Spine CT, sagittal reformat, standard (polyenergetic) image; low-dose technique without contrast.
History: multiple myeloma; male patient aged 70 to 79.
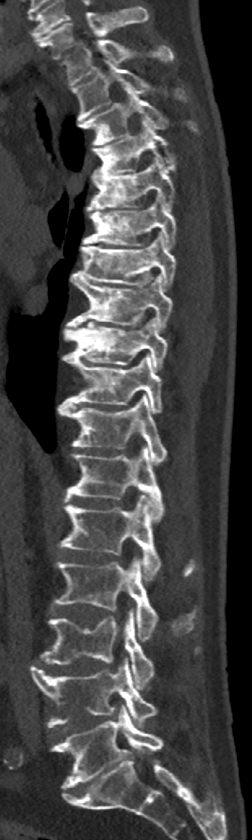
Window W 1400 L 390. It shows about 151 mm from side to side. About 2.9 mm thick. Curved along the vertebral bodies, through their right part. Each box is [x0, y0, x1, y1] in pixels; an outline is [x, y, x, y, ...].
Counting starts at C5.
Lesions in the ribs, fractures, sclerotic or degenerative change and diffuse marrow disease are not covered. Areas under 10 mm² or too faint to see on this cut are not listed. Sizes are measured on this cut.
Levels shown: C5 to L5.
Findings:
Osteolytic lesion, 6 x 4 mm, at [158, 148, 164, 156]. 8 x 7 mm osteolytic lesion, at [135, 195, 146, 206]. 6 x 4 mm osteolytic lesion, at [136, 235, 143, 241]. Osteolytic lesion, 8 x 4 mm, at [115, 519, 121, 530]. Osteolytic lesion, 19 x 12 mm, at [63, 631, 93, 651]. Osteolytic lesion, 25 x 22 mm, outline [70, 680, 79, 680, 79, 684, 82, 685, 83, 688, 88, 687, 91, 695, 90, 703, 94, 708, 88, 705, 85, 706, 83, 712, 77, 716, 73, 718, 69, 716, 62, 718, 58, 714, 60, 708, 64, 704, 60, 698, 63, 697, 65, 684].
In all, six osteolytic lesions on this image. The largest measures 25 x 22 mm.